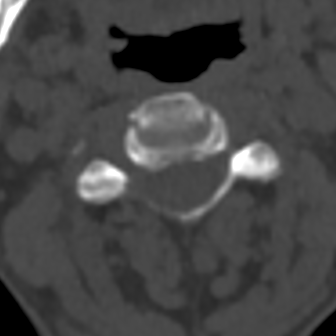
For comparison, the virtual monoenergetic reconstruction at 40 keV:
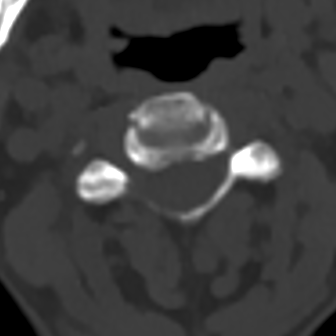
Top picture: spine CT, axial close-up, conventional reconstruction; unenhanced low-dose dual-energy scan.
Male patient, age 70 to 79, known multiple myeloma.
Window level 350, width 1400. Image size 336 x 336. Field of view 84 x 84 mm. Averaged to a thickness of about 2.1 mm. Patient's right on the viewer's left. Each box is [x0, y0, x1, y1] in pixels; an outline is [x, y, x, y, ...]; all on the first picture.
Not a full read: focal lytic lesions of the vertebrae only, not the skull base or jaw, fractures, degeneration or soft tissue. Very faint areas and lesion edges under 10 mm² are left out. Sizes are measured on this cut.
Region: cervical spine.
Levels in the slice: C3 and C4.
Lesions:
No focal lytic lesion is marked on this image.